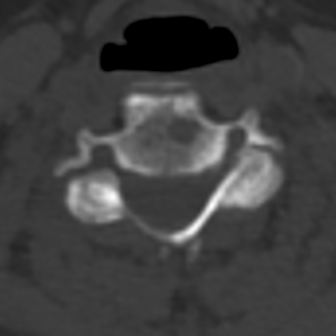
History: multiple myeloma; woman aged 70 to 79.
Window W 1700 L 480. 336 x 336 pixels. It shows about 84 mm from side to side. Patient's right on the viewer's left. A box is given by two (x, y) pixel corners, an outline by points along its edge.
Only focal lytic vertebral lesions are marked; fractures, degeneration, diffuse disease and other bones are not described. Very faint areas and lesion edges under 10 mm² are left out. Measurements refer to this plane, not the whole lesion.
Spine CT, axial close-up, conventional reconstruction; low-dose, no contrast.
Cervical spine.
Levels in the slice: C5 and C6.
C5 lies at (55, 94)-(283, 257).
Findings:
Focal osteolytic lesion, 9 mm, at (167, 118)-(200, 144).
Total: one focal osteolytic lesion.